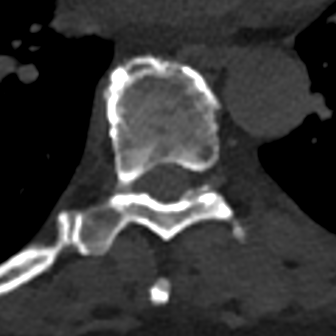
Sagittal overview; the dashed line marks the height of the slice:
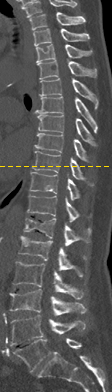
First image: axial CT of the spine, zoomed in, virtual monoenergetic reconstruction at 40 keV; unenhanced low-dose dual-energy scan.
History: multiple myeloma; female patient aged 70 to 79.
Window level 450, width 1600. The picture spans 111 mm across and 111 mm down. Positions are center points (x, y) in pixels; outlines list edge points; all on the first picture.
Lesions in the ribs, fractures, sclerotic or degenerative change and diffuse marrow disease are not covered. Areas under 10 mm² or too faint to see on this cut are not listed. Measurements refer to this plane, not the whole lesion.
The slice cuts parts of T8 and T9.
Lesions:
Osteolytic lesion, 21 x 9 mm, outline (149, 75) (155, 78) (165, 78) (173, 84) (181, 82) (184, 85) (182, 93) (193, 97) (192, 108) (182, 110) (178, 95) (166, 98) (165, 91) (152, 89) (144, 96) (139, 89) (132, 87) (140, 79). Osteolytic lesion, 6 x 4 mm, at center (205, 153).
Total: two osteolytic lesions. Largest: 21 x 9 mm.